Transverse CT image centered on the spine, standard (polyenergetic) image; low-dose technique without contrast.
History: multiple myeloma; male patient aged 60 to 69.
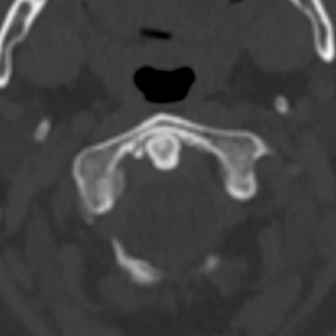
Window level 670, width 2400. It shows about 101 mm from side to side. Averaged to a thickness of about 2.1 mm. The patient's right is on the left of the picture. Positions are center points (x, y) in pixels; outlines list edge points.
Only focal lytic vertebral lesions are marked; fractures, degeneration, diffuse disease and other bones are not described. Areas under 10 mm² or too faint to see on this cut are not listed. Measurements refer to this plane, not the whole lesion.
Levels in the slice: C1 and C2.
Recorded lesions:
No focal lytic lesion is marked on this image.